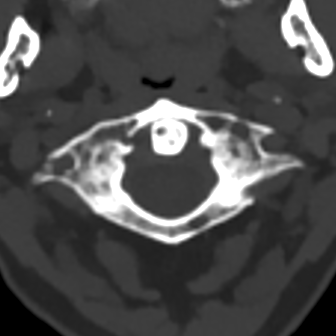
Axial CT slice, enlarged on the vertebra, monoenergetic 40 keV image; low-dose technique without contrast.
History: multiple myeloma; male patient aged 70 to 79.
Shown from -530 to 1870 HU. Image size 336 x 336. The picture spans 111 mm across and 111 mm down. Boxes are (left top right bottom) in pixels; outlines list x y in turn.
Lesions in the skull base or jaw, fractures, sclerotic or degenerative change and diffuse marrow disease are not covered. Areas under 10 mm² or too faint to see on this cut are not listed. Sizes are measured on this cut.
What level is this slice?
The slice cuts parts of C1 and C2.
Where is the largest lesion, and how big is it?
No lytic lesion is recorded on this cut.